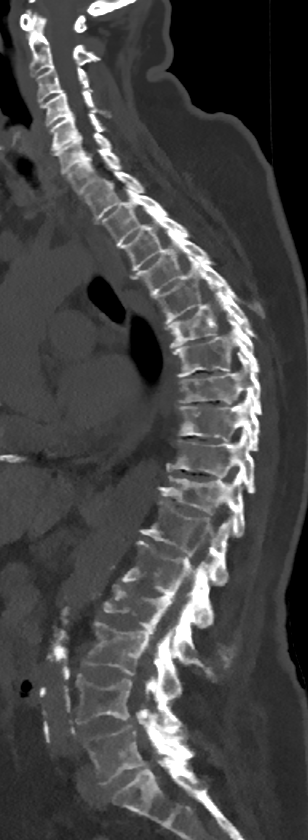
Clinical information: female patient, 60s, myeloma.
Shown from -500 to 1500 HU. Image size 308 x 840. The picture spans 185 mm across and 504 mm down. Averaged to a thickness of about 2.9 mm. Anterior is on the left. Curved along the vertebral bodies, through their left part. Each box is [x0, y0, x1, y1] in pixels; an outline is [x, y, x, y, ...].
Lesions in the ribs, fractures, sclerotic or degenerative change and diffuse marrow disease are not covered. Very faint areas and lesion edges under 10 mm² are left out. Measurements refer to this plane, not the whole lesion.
Spine CT, sagittal reformat, virtual monoenergetic reconstruction at 40 keV; low-dose technique without contrast.
The image shows C1 to L5.
Lesions:
| Finding | Size | Location |
|---|---|---|
| lytic lesion | 4 by 3 mm | [35, 45, 40, 51] |
| lytic lesion | 12 by 6 mm | [108, 220, 122, 235] |
| lytic lesion | 14 by 10 mm | [133, 240, 153, 262] |
| lytic lesion | 11 by 9 mm | [152, 268, 167, 282] |
| lytic lesion | 8 by 7 mm | [165, 295, 176, 306] |
| lytic lesion | 5 by 4 mm | [185, 280, 192, 286] |
| lytic lesion | 10 by 6 mm | in 2 parts (size of the first), [194, 319, 205, 333] and [183, 330, 188, 336] |
| lytic lesion | 12 by 10 mm | [200, 348, 219, 366] |
| lytic lesion | 6 by 4 mm | [189, 382, 195, 391] |
| lytic lesion | 13 by 8 mm | [196, 411, 209, 432] |
| lytic lesion | 9 by 8 mm | [184, 489, 196, 501] |
| lytic lesion | 15 by 6 mm | [187, 525, 204, 547] |
| lytic lesion | 6 by 4 mm | [105, 632, 112, 639] |